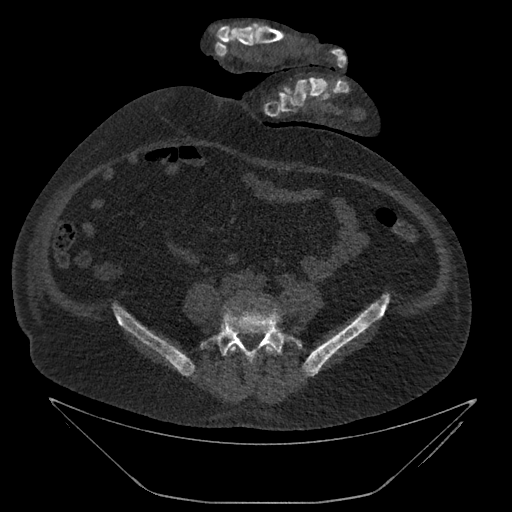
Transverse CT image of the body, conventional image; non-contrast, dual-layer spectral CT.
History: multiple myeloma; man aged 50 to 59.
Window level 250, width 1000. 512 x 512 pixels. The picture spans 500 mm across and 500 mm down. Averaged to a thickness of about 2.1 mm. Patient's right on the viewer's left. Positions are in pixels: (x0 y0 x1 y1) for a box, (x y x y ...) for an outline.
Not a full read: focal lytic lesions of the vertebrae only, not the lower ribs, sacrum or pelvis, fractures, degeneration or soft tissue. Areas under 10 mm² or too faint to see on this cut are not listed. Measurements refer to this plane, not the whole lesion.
Region: lumbar spine.
The vertebra's cross-section is at (200 314 301 356).
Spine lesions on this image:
No lytic lesion was outlined on this cut.